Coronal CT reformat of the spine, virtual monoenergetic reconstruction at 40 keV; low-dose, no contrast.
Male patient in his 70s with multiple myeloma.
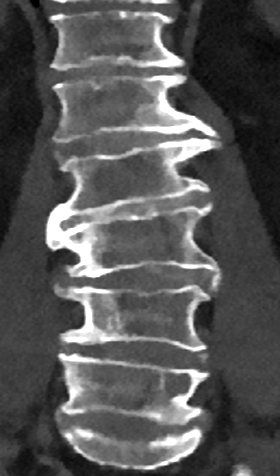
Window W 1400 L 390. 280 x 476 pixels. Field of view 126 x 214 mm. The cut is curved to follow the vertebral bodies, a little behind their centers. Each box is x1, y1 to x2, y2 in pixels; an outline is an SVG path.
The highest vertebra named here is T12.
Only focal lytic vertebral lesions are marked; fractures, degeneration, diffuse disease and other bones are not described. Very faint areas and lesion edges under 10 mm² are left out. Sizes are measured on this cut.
Vertebrae in view: T12 to L5.
Levels:
T12: x1=50 y1=11 x2=183 y2=69; L1: x1=54 y1=76 x2=214 y2=142; L2: x1=52 y1=139 x2=216 y2=220; L3: x1=48 y1=206 x2=218 y2=277; L4: x1=55 y1=285 x2=207 y2=351; L5: x1=59 y1=354 x2=206 y2=422
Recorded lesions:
Focal lytic lesion, 7 x 7 mm, at x1=102 y1=252 x2=116 y2=266. 13 x 10 mm focal lytic lesion, at x1=165 y1=374 x2=190 y2=396.
Total: two focal lytic lesions. The largest measures 13 x 10 mm.